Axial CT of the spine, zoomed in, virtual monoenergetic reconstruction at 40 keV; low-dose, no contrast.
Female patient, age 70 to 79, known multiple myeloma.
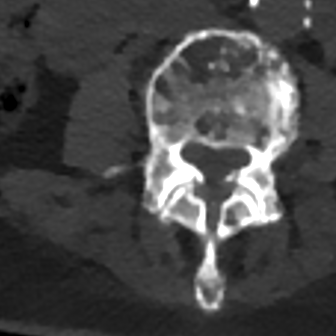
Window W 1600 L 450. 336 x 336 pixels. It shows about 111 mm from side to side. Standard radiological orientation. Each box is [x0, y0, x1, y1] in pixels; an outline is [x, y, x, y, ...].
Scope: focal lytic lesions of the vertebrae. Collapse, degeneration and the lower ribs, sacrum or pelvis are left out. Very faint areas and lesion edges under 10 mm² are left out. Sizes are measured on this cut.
Lumbar spine.
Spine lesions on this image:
Focal osteolytic lesion, 25 x 15 mm, seen as 6 separate areas, of which the first was measured, outline [214, 36, 223, 36, 245, 48, 253, 48, 258, 57, 252, 64, 241, 69, 237, 79, 223, 77, 221, 73, 229, 70, 229, 64, 223, 57, 226, 49, 222, 47, 219, 58, 208, 64, 213, 76, 205, 83, 194, 83, 191, 81, 191, 68, 182, 52, 191, 43], outline [208, 110, 225, 114, 228, 126, 225, 127, 216, 121, 206, 133, 201, 133, 195, 122], outline [172, 107, 177, 116, 182, 116, 186, 120, 174, 124, 157, 124, 155, 122, 156, 111, 165, 113], [155, 76, 172, 99], [253, 122, 267, 139] and [173, 63, 184, 74].
In all, one focal osteolytic lesion on this image.